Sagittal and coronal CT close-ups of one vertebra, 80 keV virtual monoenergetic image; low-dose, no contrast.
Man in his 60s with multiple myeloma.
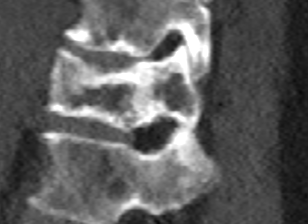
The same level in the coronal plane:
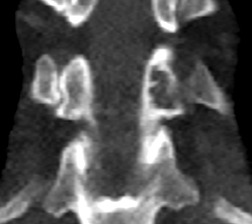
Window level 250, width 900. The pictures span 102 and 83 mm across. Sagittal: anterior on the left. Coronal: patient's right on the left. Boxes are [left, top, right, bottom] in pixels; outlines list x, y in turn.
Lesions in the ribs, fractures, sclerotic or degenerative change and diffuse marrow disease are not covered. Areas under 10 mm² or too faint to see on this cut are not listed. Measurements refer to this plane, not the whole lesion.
The pictures show the thoracic spine.
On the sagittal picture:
| Label | Size on this cut | Position |
|---|---|---|
| focal lytic lesion | 21 x 8 mm | [68, 86, 129, 110] |
| focal lytic lesion | 10 x 9 mm | [157, 75, 183, 106] |
| focal lytic lesion | 6 x 5 mm | [110, 179, 126, 196] |
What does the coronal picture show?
| Finding | Size | Location |
|---|---|---|
| focal lytic lesion | 12 x 6 mm | [152, 73, 171, 106] |
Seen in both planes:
Sagittal [157, 75, 183, 106] matches coronal [152, 73, 171, 106]; AP 9 mm, transverse 6 mm, craniocaudal 11 mm.